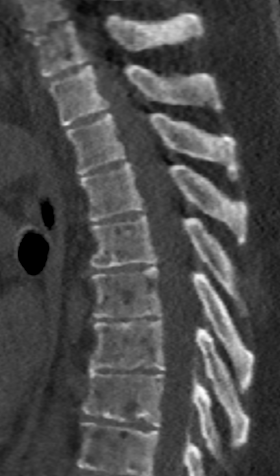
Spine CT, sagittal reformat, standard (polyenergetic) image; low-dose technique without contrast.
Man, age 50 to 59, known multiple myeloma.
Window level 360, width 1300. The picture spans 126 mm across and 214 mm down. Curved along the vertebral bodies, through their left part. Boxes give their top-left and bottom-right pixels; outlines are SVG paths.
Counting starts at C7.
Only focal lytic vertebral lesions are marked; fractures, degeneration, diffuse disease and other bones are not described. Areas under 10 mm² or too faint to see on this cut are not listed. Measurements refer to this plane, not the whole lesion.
Vertebrae in view: C7 to T9.
Findings:
- 0.7 x 0.6 cm lytic lesion, at x1=57 y1=46 x2=71 y2=59.
- 0.5 x 0.3 cm lytic lesion, in 2 parts (size of the first), x1=116 y1=251 x2=127 y2=257 and x1=125 y1=225 x2=135 y2=230.
- 0.9 x 0.6 cm lytic lesion, at x1=117 y1=288 x2=132 y2=304.
- 0.8 x 0.4 cm lytic lesion, at x1=140 y1=338 x2=153 y2=352.
- 0.6 x 0.5 cm lytic lesion, at x1=125 y1=400 x2=137 y2=412.
- 0.4 x 0.3 cm lytic lesion, at x1=86 y1=455 x2=93 y2=463.
- 0.6 x 0.3 cm lytic lesion, at x1=93 y1=430 x2=104 y2=437.